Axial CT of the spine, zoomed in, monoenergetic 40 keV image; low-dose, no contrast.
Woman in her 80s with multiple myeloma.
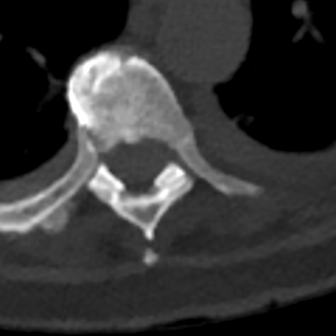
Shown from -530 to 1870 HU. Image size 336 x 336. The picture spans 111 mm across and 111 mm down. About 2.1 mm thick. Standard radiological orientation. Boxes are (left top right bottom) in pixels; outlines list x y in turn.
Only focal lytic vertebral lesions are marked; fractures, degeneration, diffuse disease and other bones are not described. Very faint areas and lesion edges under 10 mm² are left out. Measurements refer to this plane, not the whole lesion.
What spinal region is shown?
The slice lies in the thoracic spine.
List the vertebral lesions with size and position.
No lytic lesion is recorded on this cut.